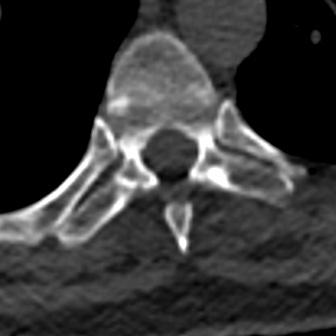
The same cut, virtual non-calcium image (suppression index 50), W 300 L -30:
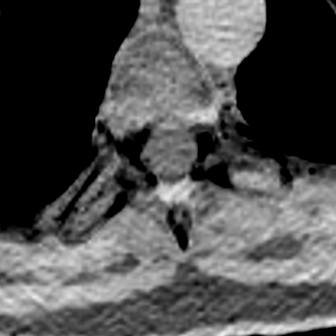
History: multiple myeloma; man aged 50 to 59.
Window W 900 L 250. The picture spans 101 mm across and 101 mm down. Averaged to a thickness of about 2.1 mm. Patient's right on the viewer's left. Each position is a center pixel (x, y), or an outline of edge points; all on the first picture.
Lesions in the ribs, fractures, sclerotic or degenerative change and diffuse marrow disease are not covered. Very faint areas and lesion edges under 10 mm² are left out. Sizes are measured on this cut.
First image: transverse CT image centered on the spine, conventional image; unenhanced low-dose dual-energy scan.
Region: thoracic spine.
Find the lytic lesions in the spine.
No lytic lesion was outlined on this cut.